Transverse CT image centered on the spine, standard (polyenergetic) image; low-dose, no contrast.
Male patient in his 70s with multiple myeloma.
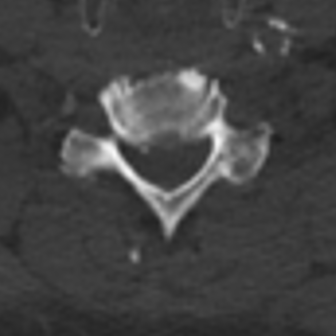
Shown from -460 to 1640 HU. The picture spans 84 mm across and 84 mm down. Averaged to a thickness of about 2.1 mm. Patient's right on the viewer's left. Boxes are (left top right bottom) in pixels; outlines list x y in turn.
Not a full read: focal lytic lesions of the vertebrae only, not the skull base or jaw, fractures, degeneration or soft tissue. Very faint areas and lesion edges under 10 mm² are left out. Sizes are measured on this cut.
Cervical spine.
The slice cuts parts of C5 and C6.
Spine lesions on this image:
No lytic lesion was outlined on this cut.